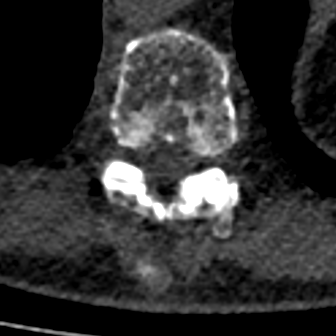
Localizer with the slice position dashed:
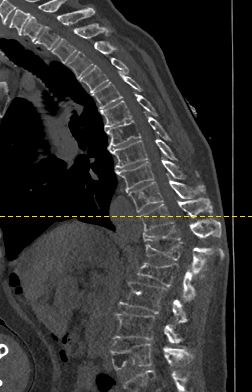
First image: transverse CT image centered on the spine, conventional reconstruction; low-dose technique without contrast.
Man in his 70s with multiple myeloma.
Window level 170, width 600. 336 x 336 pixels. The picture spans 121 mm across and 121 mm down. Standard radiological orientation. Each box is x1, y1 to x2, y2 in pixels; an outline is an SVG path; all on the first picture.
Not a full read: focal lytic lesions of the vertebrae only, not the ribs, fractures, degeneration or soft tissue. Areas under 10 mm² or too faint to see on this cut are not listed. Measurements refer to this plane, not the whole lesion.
Levels in the slice: T11 and T12.
Vertebra: x1=103 y1=30 x2=239 y2=270.
Spine lesions on this image:
Lytic lesion, 17 x 11 mm, in 2 parts (size of the first), x1=172 y1=59 x2=207 y2=99 and x1=194 y1=111 x2=204 y2=121.
In all, one lytic lesion on this image.